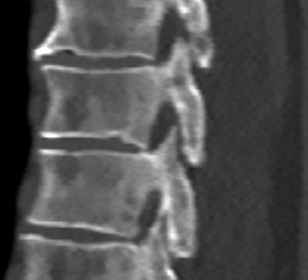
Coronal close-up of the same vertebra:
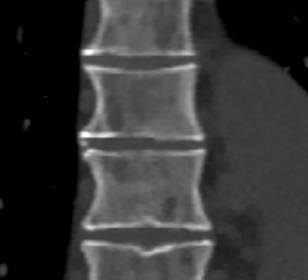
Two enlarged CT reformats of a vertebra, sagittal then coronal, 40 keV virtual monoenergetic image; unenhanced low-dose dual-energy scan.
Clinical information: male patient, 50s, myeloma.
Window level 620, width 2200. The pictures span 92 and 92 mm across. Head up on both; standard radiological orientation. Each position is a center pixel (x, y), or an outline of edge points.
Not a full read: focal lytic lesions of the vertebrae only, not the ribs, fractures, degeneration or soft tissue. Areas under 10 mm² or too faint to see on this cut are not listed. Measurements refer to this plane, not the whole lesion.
Region: thoracic spine.
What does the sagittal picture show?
| Finding | Size | Location |
|---|---|---|
| focal lytic lesion | 7 by 6 mm | center (98, 36) |
| focal lytic lesion | 10 by 6 mm | center (76, 112) |
| focal lytic lesion | 9 by 6 mm | center (67, 169) |
| focal lytic lesion | partly shown | center (57, 265) |
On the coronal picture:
| Finding | Size | Location |
|---|---|---|
| focal lytic lesion | 9 by 5 mm | center (166, 34) |
| focal lytic lesion | 11 by 5 mm | center (114, 113) |
| focal lytic lesion | 8 by 6 mm | center (116, 167) |
| focal lytic lesion | 7 by 3 mm | center (169, 208) |
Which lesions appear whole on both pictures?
The lesion at center (76, 112) (sagittal) is the one at center (114, 113) (coronal): 6 mm front to back, 5 mm side to side, 10 mm tall.
Sagittal center (67, 169) matches coronal center (116, 167); AP 6 mm, transverse 6 mm, craniocaudal 9 mm.